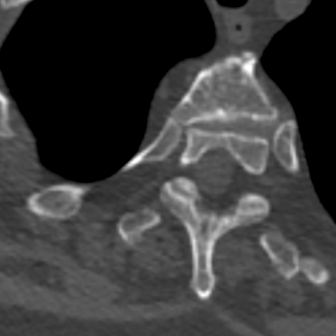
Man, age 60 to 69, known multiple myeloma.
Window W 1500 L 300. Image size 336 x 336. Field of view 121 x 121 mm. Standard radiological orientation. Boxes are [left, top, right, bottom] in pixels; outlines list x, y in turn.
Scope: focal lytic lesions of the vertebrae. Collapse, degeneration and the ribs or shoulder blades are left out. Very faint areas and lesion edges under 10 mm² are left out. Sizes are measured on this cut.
Axial CT of the spine, zoomed in, standard (polyenergetic) image; non-contrast, dual-layer spectral CT.
The slice lies in the thoracic spine.
The slice cuts parts of T2, T3 and T4.
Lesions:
No focal lytic lesion is marked on this image.